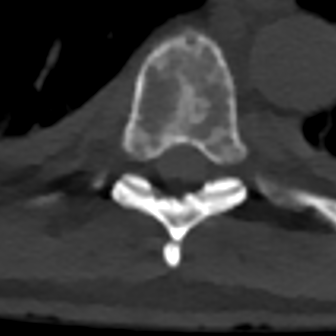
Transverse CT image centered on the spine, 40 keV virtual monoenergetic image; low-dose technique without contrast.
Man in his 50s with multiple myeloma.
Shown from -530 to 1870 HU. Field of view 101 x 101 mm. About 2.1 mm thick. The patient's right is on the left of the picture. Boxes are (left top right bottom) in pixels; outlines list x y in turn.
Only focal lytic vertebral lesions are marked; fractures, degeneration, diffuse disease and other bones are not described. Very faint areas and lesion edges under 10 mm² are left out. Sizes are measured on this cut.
Region: thoracic spine.
The slice cuts parts of T6 and T7.
Lesions:
[{"label": "osteolytic lesion", "size": "20 mm", "location": "(138 66 178 134)"},
{"label": "osteolytic lesion", "size": "17 mm", "location": "seen as 2 separate areas, of which the first was measured, outline (210 85 219 86 226 96 226 124 215 126 206 138 200 138 192 133 192 128 207 116 211 108 211 102 205 93) and (208 136 232 154)"}]